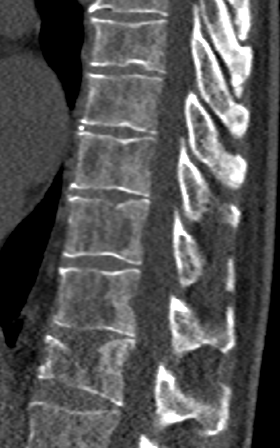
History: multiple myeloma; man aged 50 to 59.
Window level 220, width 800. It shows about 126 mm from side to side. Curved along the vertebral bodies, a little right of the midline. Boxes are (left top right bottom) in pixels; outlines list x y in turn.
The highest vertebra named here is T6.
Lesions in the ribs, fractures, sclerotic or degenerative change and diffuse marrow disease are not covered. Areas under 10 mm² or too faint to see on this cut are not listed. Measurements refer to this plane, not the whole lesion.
Sagittal reconstruction of a spine CT, standard (polyenergetic) image; non-contrast, dual-layer spectral CT.
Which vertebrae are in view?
The image shows T6 to L2.
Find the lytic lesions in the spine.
Partly shown osteolytic lesion, at (205 0 216 22).
6 x 5 mm osteolytic lesion, at (96 96 109 108).
16 x 7 mm osteolytic lesion, at (84 144 99 178).
6 x 4 mm osteolytic lesion, at (127 143 136 154).
6 x 3 mm osteolytic lesion, at (143 159 150 169).
15 x 9 mm osteolytic lesion, in 3 parts (size of the first), (112 219 132 250), (84 229 91 250) and (96 227 105 242).
21 x 9 mm osteolytic lesion, outline (103 277 109 282 109 290 105 292 103 297 106 304 114 309 114 319 110 323 104 322 104 319 100 316 98 305 93 301 96 297 96 293 102 289 100 280).
24 x 13 mm osteolytic lesion, outline (66 353 97 353 99 355 99 361 93 370 96 372 95 376 101 380 102 391 98 391 86 384 89 382 86 377 87 368 82 367 76 358 69 357 67 359 66 356 68 358 69 355).